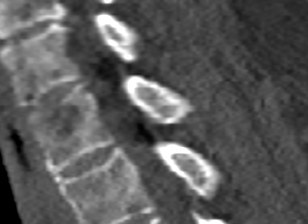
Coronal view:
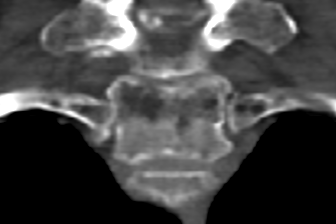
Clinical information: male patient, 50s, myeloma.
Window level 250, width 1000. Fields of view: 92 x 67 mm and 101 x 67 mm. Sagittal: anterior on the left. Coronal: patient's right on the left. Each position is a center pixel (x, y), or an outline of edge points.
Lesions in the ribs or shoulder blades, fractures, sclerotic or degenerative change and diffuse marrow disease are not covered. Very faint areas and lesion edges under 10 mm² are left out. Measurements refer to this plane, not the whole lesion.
Spine CT, one level in sagittal and coronal reformats, conventional image; non-contrast, dual-layer spectral CT.
The pictures show the cervical and thoracic spine.
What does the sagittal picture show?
- Osteolytic lesion, partly visible, at center (36, 8).
- Osteolytic lesion, 7 mm, at center (67, 45).
- Osteolytic lesion, 10 mm, outline (73, 107) (78, 109) (71, 120) (73, 129) (71, 134) (63, 139) (56, 131) (62, 128) (63, 121) (69, 117) (68, 109).
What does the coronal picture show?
- Osteolytic lesion, 12 mm, at center (170, 45).
- Osteolytic lesion, 14 mm, at center (139, 103).
- Osteolytic lesion, 15 mm, outline (211, 96) (217, 101) (216, 108) (205, 110) (199, 106) (192, 107) (189, 112) (190, 126) (179, 133) (176, 124) (179, 114) (185, 109) (182, 103) (194, 99) (200, 102).
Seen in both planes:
The lesion at center (67, 45) (sagittal) is the one at center (170, 45) (coronal): 2 mm front to back, 12 mm side to side, 7 mm tall.
The lesion at center (67, 123) (sagittal) is the one at center (196, 114) (coronal): 7 mm front to back, 12 mm side to side, 11 mm tall.